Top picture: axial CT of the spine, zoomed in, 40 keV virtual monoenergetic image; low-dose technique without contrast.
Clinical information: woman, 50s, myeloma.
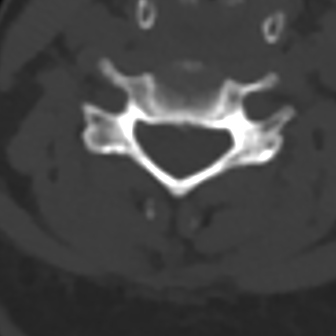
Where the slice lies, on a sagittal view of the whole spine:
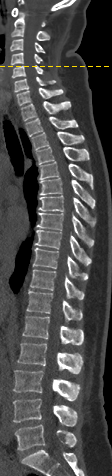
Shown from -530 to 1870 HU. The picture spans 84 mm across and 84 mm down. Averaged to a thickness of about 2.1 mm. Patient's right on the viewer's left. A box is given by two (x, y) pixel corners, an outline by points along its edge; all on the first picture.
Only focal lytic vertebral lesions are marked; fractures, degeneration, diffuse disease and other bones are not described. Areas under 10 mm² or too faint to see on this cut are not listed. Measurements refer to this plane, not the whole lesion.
The slice passes through C5.
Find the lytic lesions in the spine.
No focal lytic lesion is marked on this image.